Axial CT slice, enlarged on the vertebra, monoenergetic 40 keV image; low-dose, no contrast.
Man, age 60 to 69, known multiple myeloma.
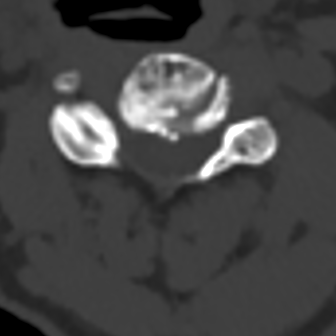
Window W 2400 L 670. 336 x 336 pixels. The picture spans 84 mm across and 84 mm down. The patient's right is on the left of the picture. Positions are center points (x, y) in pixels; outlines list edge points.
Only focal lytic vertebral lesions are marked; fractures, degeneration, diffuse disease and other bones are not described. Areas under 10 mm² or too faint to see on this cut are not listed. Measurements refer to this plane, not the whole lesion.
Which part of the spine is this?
Region: cervical spine.
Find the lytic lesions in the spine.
No lytic lesion was outlined on this cut.